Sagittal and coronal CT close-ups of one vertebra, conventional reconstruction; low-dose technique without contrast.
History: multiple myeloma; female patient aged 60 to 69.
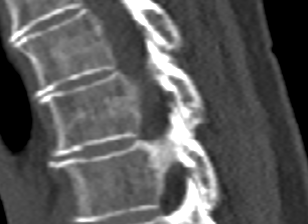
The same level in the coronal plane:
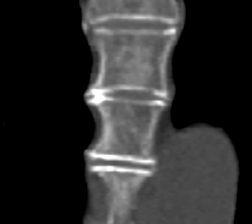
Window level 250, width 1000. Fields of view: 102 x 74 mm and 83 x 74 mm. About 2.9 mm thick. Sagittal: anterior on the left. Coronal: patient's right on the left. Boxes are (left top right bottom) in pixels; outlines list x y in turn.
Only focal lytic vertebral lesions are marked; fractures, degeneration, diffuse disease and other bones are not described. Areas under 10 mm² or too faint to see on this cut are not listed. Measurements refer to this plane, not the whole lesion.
The pictures show the thoracic spine.
The pictures are centered on T5. Also in view: T3, T4, T6 and T7.
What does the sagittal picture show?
- 0.7 x 0.3 cm osteolytic lesion, at (20 4 29 24).
- 1.0 x 0.5 cm osteolytic lesion, at (44 53 58 82).
- 0.6 x 0.5 cm osteolytic lesion, at (56 96 73 111).
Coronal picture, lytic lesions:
0.7 x 0.4 cm osteolytic lesion, at (149 67 160 88).
0.6 x 0.4 cm osteolytic lesion, at (137 106 148 121).
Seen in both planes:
The lesion at (44 53 58 82) (sagittal) is the one at (149 67 160 88) (coronal): 5 mm front to back, 4 mm side to side, 10 mm tall.
The lesion at (56 96 73 111) (sagittal) is the one at (137 106 148 121) (coronal): 6 mm front to back, 4 mm side to side, 5 mm tall.